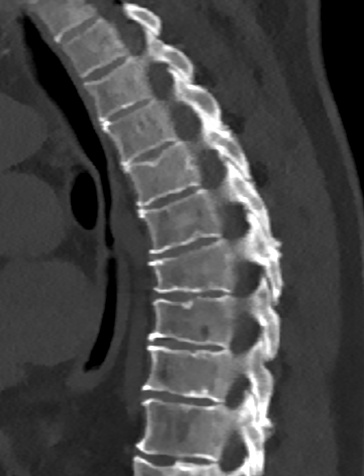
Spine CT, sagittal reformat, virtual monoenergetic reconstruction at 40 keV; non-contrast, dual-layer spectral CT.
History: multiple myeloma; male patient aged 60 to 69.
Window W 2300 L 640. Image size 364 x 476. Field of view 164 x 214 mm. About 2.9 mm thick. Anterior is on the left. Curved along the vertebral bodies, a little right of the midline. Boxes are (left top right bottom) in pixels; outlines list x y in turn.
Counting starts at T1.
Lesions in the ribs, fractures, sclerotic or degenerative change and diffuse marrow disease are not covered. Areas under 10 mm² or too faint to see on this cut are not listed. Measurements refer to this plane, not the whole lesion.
The image shows T1 to T11.
Recorded lesions:
| Label | Size on this cut | Position |
|---|---|---|
| focal lytic lesion | 4 x 3 mm | (201 326 207 335) |
| focal lytic lesion | 8 x 4 mm | (158 360 166 376) |
| focal lytic lesion | 10 x 6 mm | (175 420 189 441) |